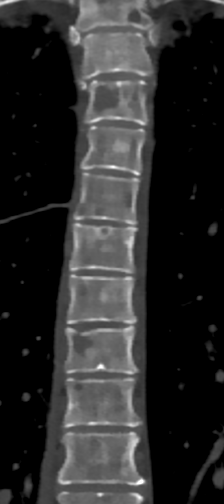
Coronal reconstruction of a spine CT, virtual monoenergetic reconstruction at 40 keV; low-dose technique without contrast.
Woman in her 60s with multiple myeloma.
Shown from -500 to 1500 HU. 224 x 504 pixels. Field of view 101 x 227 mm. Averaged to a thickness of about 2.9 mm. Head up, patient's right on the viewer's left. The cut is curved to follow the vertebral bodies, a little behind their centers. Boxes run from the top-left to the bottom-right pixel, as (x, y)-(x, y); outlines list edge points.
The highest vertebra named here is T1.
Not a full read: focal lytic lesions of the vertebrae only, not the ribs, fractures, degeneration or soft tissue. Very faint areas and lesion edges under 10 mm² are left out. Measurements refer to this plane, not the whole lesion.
Vertebrae in view: T1 to T11.
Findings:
[{"label": "focal osteolytic lesion", "size": "7 mm", "location": "(128, 10)-(140, 22)"},
{"label": "focal osteolytic lesion", "size": "14 mm", "location": "(93, 86)-(118, 111)"},
{"label": "focal osteolytic lesion", "size": "6 mm", "location": "(124, 195)-(131, 206)"},
{"label": "focal osteolytic lesion", "size": "10 mm", "location": "(73, 334)-(92, 355)"}]